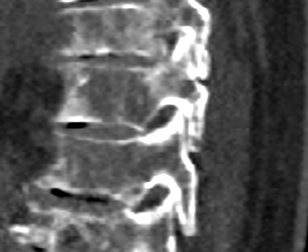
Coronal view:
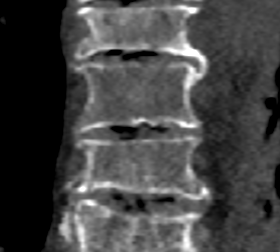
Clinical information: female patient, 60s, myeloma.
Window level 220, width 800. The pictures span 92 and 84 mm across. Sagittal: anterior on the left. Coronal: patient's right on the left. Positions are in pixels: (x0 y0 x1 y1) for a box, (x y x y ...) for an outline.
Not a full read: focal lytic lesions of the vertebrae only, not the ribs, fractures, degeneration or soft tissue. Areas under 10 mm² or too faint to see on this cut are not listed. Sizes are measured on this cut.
Spine CT, one level in sagittal and coronal reformats, conventional reconstruction; low-dose technique without contrast.
Thoracic spine.
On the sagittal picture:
14 x 8 mm focal lytic lesion, outline (91 72 107 77 111 102 111 113 107 117 98 115 82 92 85 89 85 75).
13 x 9 mm focal lytic lesion, outline (130 78 135 78 147 86 147 93 154 100 150 112 139 121 135 120 129 108 125 108 125 99 130 93).
12 x 8 mm focal lytic lesion, outline (126 144 131 145 131 164 136 164 143 156 155 159 146 177 131 175 119 161 116 154).
Partly shown focal lytic lesion, outline (72 228 79 232 87 247 85 251 62 250 64 231).
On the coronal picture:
- 5 x 4 mm focal lytic lesion, at (154 10 169 23).
- 17 x 12 mm focal lytic lesion, outline (163 74 178 74 177 78 182 81 182 106 179 113 176 116 153 117 137 114 146 111 153 103 154 89 150 84 152 80 164 79).
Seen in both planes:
Sagittal (82 72 111 117) matches coronal (136 74 182 117); AP 9 mm, transverse 14 mm, craniocaudal 14 mm.